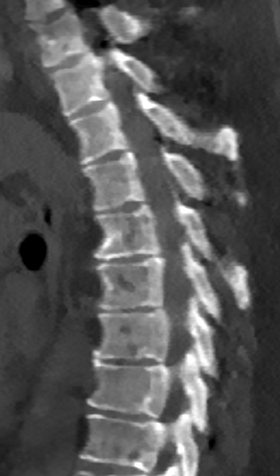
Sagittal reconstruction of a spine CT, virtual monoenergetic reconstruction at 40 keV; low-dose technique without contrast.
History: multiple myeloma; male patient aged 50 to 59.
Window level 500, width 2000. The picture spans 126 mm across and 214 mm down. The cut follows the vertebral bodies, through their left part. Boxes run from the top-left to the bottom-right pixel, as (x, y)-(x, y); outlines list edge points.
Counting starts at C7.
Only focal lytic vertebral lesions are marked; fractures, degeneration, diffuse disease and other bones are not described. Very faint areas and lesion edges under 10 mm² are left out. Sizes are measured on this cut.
Levels shown: C7 to T10.
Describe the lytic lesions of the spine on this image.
1.4 x 0.5 cm focal lytic lesion, at (124, 218)-(136, 247).
0.9 x 0.4 cm focal lytic lesion, at (117, 274)-(132, 287).
0.5 x 0.3 cm focal lytic lesion, at (120, 326)-(130, 333).
0.6 x 0.4 cm focal lytic lesion, at (128, 343)-(136, 354).
0.5 x 0.3 cm focal lytic lesion, at (129, 451)-(137, 460).